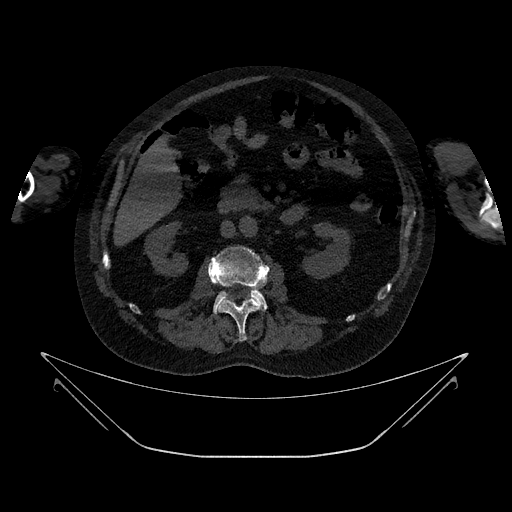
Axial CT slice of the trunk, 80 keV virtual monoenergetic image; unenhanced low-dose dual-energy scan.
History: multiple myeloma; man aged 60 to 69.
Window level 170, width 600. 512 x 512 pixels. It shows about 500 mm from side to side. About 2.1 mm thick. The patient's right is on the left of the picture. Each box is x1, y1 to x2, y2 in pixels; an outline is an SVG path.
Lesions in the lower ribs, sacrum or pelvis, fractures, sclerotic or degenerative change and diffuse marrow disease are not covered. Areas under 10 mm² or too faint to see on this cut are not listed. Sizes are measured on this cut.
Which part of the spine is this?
Lumbar spine.
Levels in the slice: L2 and L3.
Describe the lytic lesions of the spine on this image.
No lytic lesion is recorded on this cut.